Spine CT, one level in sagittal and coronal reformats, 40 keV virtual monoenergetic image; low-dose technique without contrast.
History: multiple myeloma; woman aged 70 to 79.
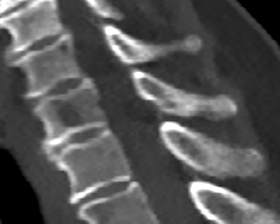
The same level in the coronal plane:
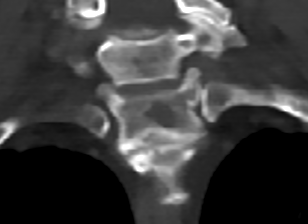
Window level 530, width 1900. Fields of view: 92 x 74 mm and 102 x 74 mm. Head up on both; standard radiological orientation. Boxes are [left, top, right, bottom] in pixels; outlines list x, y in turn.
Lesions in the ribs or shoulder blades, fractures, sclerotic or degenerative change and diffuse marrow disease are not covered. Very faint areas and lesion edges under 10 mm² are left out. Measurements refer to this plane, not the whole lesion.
The pictures show the cervical and thoracic spine.
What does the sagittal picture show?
[{"label": "lytic lesion", "size": "0.8 x 0.6 cm", "location": "[59, 104, 79, 126]"}]
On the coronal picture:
[{"label": "lytic lesion", "size": "1.0 x 0.6 cm", "location": "[146, 102, 176, 127]"}]
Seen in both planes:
Sagittal [59, 104, 79, 126] matches coronal [146, 102, 176, 127]; AP 7 mm, transverse 10 mm, craniocaudal 8 mm.